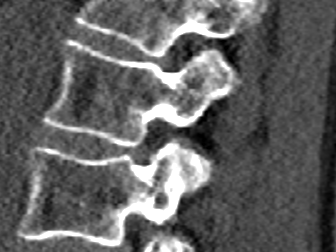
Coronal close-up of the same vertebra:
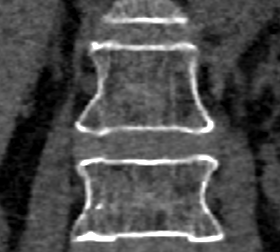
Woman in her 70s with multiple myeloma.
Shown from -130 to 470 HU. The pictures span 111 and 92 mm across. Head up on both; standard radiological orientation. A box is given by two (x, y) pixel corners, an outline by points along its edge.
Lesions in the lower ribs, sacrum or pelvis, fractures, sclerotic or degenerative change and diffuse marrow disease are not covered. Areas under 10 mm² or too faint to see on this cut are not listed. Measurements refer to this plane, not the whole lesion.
Sagittal and coronal CT close-ups of one vertebra, conventional image; non-contrast, dual-layer spectral CT.
Region: thoracic and lumbar spine.
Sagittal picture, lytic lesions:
- 17 by 8 mm osteolytic lesion, at (72, 66)-(96, 116).
- 7 by 4 mm osteolytic lesion, at (42, 193)-(53, 213).
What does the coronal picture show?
5 by 4 mm osteolytic lesion, at (85, 114)-(99, 126).
16 by 6 mm osteolytic lesion, at (173, 71)-(194, 115).
5 by 3 mm osteolytic lesion, at (155, 214)-(166, 224).
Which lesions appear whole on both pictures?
The lesion at (72, 66)-(96, 116) (sagittal) is the one at (173, 71)-(194, 115) (coronal): 8 mm front to back, 7 mm side to side, 17 mm tall.